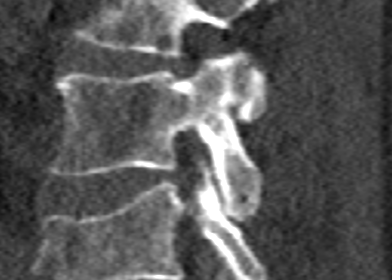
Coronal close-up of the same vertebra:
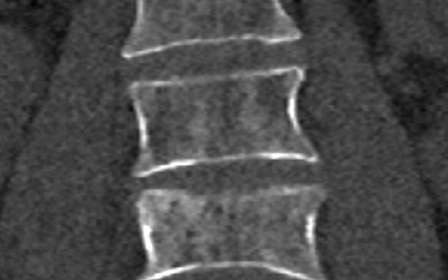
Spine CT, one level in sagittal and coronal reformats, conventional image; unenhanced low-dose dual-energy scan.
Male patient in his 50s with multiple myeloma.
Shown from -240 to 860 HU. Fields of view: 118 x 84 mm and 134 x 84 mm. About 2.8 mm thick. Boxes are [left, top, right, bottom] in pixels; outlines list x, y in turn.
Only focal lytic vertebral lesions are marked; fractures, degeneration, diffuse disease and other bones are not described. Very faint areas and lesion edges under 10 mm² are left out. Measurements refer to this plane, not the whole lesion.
Region: lumbar spine.
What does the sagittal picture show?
7 x 5 mm focal lytic lesion, seen as 2 separate areas, of which the first was measured, outline [127, 19, 136, 22, 136, 39, 132, 42, 119, 39, 119, 30] and [148, 5, 158, 26]. 5 x 4 mm focal lytic lesion, at [156, 35, 170, 50]. Focal lytic lesion, 25 x 17 mm, outline [139, 83, 147, 83, 156, 91, 149, 104, 152, 116, 142, 126, 134, 126, 126, 154, 108, 156, 100, 142, 102, 131, 92, 124, 88, 111, 94, 106, 120, 109, 131, 95, 132, 87]; attenuation near 60 HU. Focal lytic lesion, 11 x 4 mm, seen as 2 separate areas, of which the first was measured, outline [69, 227, 78, 229, 78, 259, 74, 264, 67, 263, 64, 249] and [42, 255, 56, 274]; attenuation near 60 HU.
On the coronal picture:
Focal lytic lesion, partly visible, outline [241, 0, 270, 0, 270, 32, 264, 28, 261, 33, 258, 28, 254, 32, 241, 30]; attenuation near 50 HU. Focal lytic lesion, 18 x 13 mm, outline [159, 101, 169, 104, 170, 112, 175, 118, 173, 120, 168, 117, 167, 122, 173, 126, 181, 124, 191, 139, 168, 141, 166, 154, 162, 160, 156, 162, 152, 159, 152, 149, 149, 145, 149, 124, 158, 109]; attenuation near 50 HU. 16 x 7 mm focal lytic lesion, outline [228, 80, 231, 81, 231, 97, 240, 100, 235, 128, 237, 132, 231, 128, 221, 134, 223, 121, 217, 108, 220, 104, 223, 82]; attenuation near 40 HU. Focal lytic lesion, 14 x 9 mm, outline [274, 75, 283, 76, 286, 86, 286, 117, 273, 118, 267, 108, 257, 103, 257, 80]; attenuation near 50 HU. 12 x 7 mm focal lytic lesion, seen as 3 separate areas, of which the first was measured, outline [236, 238, 240, 238, 242, 242, 246, 241, 249, 260, 215, 260, 211, 256, 211, 246, 226, 240, 233, 242], outline [182, 243, 193, 244, 191, 253, 200, 256, 200, 259, 175, 266, 174, 258, 179, 256] and [204, 201, 216, 218]; attenuation near 110 HU.
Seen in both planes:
Sagittal [88, 83, 156, 156] matches coronal [257, 75, 286, 118]; AP 20 mm, transverse 9 mm, craniocaudal 22 mm.